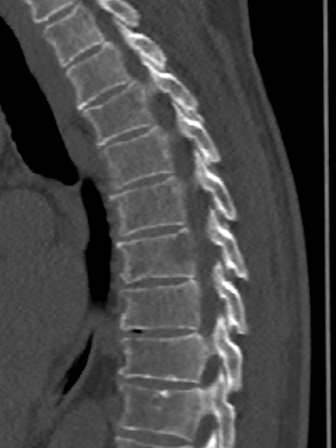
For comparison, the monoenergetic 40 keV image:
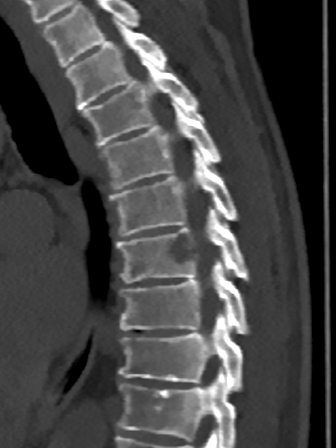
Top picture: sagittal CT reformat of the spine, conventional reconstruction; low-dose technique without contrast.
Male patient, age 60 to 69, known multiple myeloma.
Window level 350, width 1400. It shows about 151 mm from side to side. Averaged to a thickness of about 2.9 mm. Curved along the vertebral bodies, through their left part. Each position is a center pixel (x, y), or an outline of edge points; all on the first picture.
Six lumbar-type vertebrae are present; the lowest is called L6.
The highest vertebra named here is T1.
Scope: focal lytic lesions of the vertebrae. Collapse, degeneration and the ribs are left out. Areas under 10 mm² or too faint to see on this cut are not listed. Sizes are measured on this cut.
Levels shown: T1 to T11.
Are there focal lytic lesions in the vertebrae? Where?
0.8 x 0.6 cm lytic lesion, at center (137, 270). 1.4 x 1.0 cm lytic lesion, outline (179, 234) (185, 234) (187, 236) (188, 240) (184, 244) (184, 247) (190, 251) (189, 258) (182, 263) (176, 262) (169, 252) (173, 244) (172, 240) (178, 237).
Summary: two lytic lesions. The largest measures 1.4 x 1.0 cm.